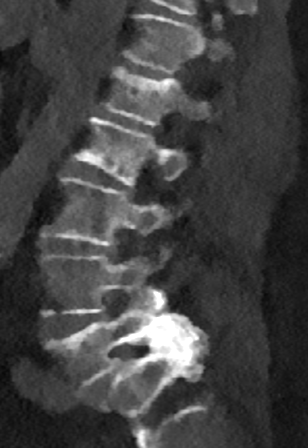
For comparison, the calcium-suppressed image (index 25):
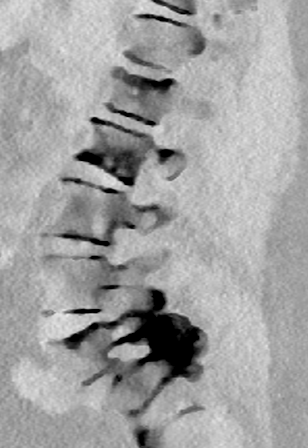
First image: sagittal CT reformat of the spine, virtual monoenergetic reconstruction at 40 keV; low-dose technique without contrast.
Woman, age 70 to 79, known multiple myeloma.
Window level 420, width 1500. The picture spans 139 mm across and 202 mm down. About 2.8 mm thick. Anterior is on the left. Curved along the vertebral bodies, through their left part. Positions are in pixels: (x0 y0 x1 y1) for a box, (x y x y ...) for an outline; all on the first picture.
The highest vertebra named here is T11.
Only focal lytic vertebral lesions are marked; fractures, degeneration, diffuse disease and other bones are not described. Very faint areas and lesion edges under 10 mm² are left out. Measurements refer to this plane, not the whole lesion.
Levels shown: T11 to L5.
Spine lesions on this image:
- 6 x 5 mm focal lytic lesion, at (48 300 61 312).